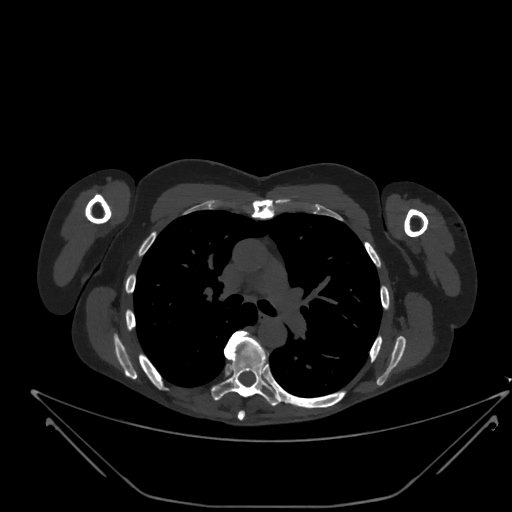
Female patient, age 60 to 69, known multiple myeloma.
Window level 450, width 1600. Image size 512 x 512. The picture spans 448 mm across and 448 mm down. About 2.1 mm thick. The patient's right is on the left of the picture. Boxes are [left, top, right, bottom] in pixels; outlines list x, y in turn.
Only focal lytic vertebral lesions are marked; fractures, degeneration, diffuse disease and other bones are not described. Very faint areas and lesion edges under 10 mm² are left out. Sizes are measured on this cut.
CT, axial slice, full field of view, monoenergetic 40 keV image; unenhanced low-dose dual-energy scan.
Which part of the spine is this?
Region: thoracic spine.
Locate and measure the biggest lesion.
No lytic lesion is recorded on this cut.